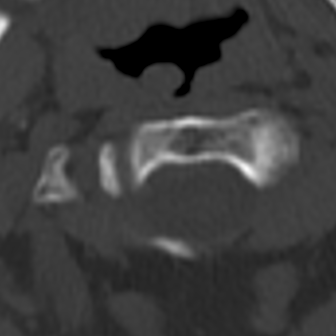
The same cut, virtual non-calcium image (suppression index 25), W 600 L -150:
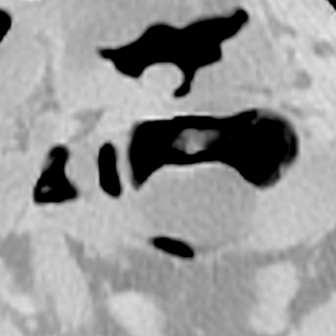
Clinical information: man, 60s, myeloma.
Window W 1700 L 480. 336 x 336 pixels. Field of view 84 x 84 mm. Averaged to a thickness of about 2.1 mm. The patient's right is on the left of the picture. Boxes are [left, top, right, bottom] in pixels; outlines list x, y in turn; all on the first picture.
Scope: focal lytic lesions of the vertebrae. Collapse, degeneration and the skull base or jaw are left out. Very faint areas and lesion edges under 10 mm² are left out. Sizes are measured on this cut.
First image: transverse CT image centered on the spine, monoenergetic 80 keV image; non-contrast, dual-layer spectral CT.
The slice cuts parts of C1 and C2.
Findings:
- 7 by 6 mm focal osteolytic lesion, at [182, 128, 208, 154].